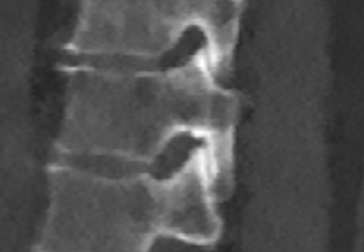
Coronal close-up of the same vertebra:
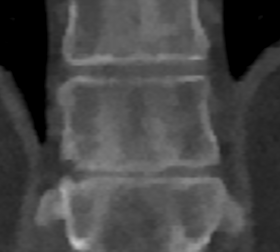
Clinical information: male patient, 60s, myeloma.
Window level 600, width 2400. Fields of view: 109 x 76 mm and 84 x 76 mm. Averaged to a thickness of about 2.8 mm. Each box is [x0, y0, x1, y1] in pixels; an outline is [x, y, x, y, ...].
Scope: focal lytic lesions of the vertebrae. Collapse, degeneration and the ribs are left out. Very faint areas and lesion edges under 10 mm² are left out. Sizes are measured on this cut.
Two enlarged CT reformats of a vertebra, sagittal then coronal, virtual monoenergetic reconstruction at 40 keV; unenhanced low-dose dual-energy scan.
The pictures show the thoracic spine.
Centered on T11. Also in view: T10 and T12.
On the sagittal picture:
- 0.6 x 0.4 cm focal osteolytic lesion, at [72, 71, 88, 86].
- 0.8 x 0.5 cm focal osteolytic lesion, at [135, 77, 152, 103].
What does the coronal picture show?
- Partly shown focal osteolytic lesion, at [76, 0, 105, 38].
- 0.8 x 0.5 cm focal osteolytic lesion, at [176, 82, 195, 106].
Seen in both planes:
Sagittal [135, 77, 152, 103] matches coronal [176, 82, 195, 106]; AP 5 mm, transverse 6 mm, craniocaudal 8 mm.